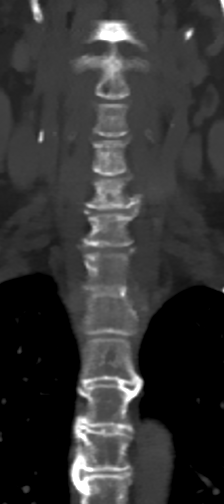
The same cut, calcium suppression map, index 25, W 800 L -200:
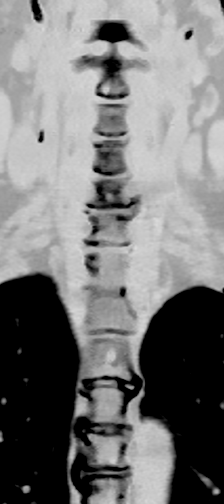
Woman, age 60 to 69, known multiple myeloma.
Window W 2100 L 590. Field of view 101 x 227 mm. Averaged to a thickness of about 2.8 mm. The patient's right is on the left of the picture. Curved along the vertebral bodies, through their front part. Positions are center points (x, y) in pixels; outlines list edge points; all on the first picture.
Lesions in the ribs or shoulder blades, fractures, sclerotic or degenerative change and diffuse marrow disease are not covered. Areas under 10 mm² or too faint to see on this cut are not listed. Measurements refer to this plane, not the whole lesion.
First image: coronal reconstruction of a spine CT, virtual monoenergetic reconstruction at 40 keV; unenhanced low-dose dual-energy scan.
The image shows C1 to T5.
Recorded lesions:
Focal osteolytic lesion, 7 x 4 mm, seen as 2 separate areas, of which the first was measured, center (110, 355) and center (110, 368).
Focal osteolytic lesion, 13 x 10 mm, at center (107, 451).